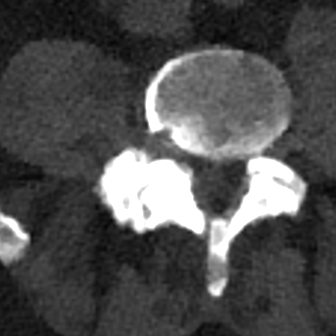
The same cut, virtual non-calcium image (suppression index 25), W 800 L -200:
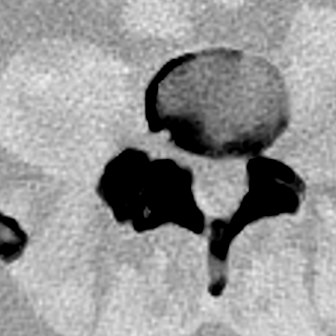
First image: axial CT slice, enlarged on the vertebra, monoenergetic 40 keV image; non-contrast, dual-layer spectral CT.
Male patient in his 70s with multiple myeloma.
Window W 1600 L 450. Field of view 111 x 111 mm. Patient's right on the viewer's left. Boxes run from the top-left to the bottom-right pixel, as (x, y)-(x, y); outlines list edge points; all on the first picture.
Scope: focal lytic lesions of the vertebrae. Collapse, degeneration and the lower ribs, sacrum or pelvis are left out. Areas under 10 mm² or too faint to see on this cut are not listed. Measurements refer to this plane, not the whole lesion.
The slice lies in the lumbar spine.
The slice cuts parts of L4 and L5.
L4 lies at (105, 50)-(302, 295).
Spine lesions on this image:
No lytic lesion was outlined on this cut.